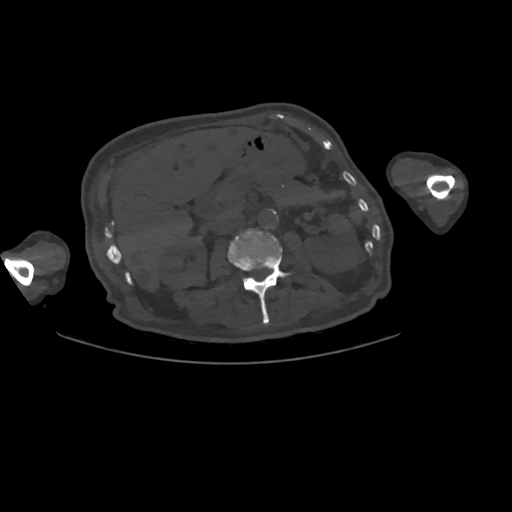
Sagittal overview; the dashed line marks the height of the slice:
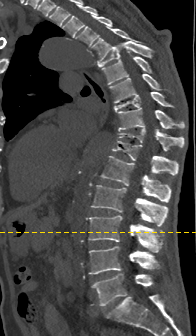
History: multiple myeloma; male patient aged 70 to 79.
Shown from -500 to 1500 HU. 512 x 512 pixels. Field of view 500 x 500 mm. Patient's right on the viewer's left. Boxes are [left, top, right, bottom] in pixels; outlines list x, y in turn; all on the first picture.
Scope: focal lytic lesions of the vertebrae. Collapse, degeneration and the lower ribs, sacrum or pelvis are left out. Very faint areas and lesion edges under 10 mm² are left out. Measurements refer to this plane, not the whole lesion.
Top picture: axial CT slice of the trunk, 40 keV virtual monoenergetic image; low-dose technique without contrast.
The slice passes through L3.
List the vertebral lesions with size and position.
No focal lytic lesion is marked on this image.